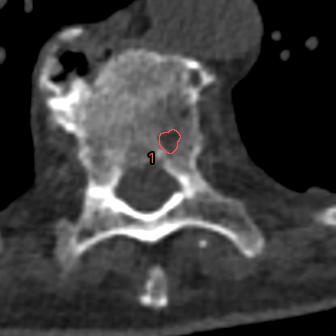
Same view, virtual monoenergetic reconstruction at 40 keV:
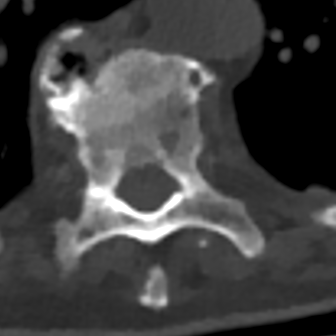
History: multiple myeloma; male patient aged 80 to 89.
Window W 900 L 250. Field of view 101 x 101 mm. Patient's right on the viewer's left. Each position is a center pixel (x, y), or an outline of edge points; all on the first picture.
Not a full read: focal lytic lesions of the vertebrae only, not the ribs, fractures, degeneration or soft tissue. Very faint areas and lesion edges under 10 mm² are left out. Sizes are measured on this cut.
First image: transverse CT image centered on the spine, standard (polyenergetic) image; non-contrast, dual-layer spectral CT.
Thoracic spine.
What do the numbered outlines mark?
1. 7 x 6 mm osteolytic lesion, at center (169, 141).